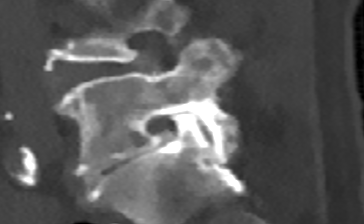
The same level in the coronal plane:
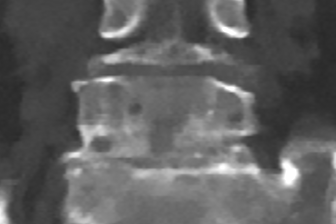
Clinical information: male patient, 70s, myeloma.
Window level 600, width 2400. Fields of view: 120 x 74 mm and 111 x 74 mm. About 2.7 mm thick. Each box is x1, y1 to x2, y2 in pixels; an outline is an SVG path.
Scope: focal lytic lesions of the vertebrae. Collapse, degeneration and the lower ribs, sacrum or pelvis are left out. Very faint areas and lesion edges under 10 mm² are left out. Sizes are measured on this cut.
Two enlarged CT reformats of a vertebra, sagittal then coronal, monoenergetic 40 keV image; unenhanced low-dose dual-energy scan.
Region: lumbar spine.
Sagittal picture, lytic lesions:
Focal lytic lesion, 6 by 4 mm, at x1=129 y1=131 x2=146 y2=146.
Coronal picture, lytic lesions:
6 by 4 mm focal lytic lesion, at x1=91 y1=138 x2=110 y2=151.
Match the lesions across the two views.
Sagittal x1=129 y1=131 x2=146 y2=146 matches coronal x1=91 y1=138 x2=110 y2=151; AP 6 mm, transverse 6 mm, craniocaudal 5 mm.